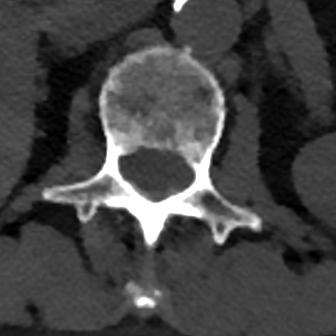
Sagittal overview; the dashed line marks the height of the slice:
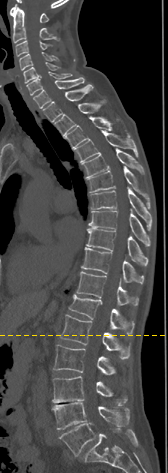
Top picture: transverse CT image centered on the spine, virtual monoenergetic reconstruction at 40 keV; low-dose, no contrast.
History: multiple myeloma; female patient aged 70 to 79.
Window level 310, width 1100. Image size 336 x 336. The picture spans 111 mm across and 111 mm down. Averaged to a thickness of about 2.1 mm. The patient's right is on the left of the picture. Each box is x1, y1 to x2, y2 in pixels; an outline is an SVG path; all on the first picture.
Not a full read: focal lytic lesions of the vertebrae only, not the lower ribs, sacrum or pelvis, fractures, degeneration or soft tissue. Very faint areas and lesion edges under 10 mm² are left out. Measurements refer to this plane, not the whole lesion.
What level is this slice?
This is L1.
The vertebra's cross-section is at x1=44 y1=48 x2=260 y2=242.
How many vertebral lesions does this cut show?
One osteolytic lesion.
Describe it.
Osteolytic lesion, 6 mm, at x1=194 y1=86 x2=211 y2=102.